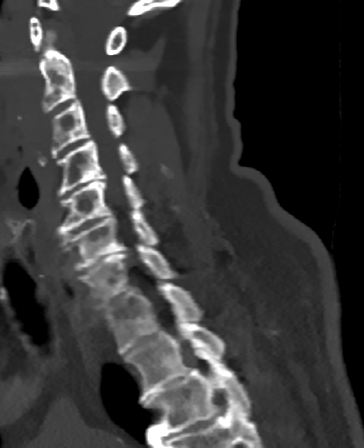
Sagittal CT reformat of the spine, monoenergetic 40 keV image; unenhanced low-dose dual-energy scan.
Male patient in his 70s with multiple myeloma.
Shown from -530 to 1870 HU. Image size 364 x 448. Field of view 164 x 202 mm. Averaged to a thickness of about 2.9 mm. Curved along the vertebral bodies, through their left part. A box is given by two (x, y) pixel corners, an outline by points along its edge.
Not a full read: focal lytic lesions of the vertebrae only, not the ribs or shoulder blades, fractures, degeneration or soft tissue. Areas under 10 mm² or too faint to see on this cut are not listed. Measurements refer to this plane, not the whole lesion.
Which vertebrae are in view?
Levels shown: C1 to T4.
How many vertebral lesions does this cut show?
Seven lytic lesions.
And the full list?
5 x 4 mm lytic lesion, at (52, 74)-(60, 83).
7 x 6 mm lytic lesion, at (61, 115)-(73, 129).
14 x 6 mm lytic lesion, at (70, 154)-(84, 183).
8 x 6 mm lytic lesion, at (78, 195)-(90, 211).
10 x 4 mm lytic lesion, at (87, 227)-(108, 240).
7 x 4 mm lytic lesion, at (113, 309)-(127, 318).
4 x 3 mm lytic lesion, at (183, 388)-(189, 397).